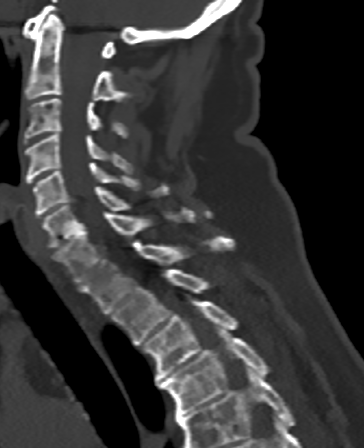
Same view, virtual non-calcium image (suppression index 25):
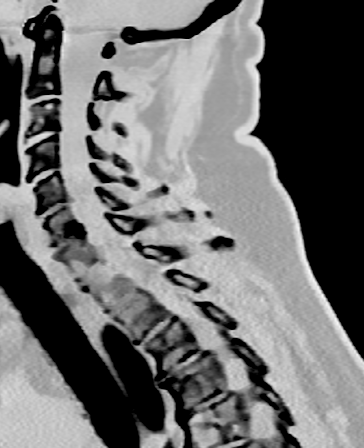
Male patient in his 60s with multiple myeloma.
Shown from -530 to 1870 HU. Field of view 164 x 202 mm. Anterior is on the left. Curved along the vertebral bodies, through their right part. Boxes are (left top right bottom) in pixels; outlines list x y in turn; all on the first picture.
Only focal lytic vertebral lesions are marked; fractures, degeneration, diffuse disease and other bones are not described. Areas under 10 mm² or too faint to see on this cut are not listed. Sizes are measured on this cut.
First image: sagittal reconstruction of a spine CT, monoenergetic 40 keV image; low-dose technique without contrast.
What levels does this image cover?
The image shows C1 to T6.
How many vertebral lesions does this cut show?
Three lytic lesions.
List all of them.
- 7 x 6 mm lytic lesion, at (40 58 53 71).
- 8 x 4 mm lytic lesion, at (168 348 182 362).
- Partly shown lytic lesion, in 2 parts, (192 428 217 447) and (189 413 203 425).